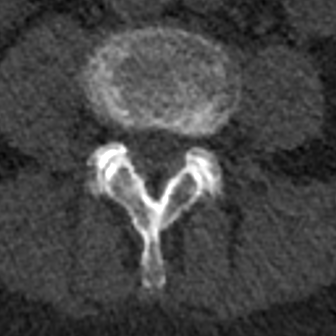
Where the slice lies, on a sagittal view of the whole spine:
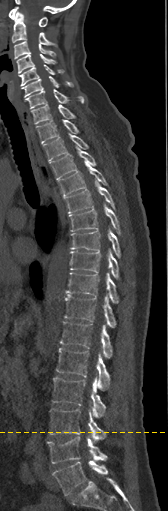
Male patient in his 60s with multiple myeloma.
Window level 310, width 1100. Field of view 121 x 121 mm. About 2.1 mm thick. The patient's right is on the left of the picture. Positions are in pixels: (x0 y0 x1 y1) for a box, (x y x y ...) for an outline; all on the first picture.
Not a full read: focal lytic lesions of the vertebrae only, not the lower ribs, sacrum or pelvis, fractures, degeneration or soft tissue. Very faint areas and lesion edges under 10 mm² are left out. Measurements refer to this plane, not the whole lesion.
First image: axial CT of the spine, zoomed in, conventional image; low-dose, no contrast.
Levels in the slice: L3 and L4.
The vertebra's cross-section is at (84 27 240 288).
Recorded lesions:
No lytic lesion is recorded on this cut.